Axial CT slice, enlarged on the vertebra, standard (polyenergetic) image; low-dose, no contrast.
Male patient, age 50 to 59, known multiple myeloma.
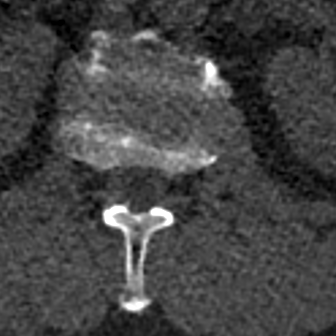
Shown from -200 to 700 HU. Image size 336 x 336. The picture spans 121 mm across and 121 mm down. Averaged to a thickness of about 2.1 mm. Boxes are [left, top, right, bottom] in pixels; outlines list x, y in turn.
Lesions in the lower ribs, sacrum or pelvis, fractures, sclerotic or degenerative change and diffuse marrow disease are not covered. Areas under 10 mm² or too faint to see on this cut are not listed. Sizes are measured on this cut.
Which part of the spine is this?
Region: lumbar spine.
The slice cuts parts of L1 and L2.
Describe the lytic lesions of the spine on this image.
No focal lytic lesion is marked on this image.